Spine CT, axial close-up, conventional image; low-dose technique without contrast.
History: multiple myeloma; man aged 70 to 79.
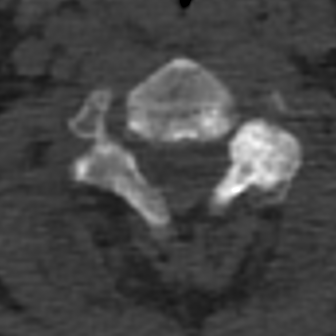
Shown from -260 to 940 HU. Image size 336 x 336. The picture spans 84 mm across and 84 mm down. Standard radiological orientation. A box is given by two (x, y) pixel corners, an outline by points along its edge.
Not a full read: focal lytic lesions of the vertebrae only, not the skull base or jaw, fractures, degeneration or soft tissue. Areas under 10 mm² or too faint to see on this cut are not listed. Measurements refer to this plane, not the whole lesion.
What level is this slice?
The slice cuts parts of C2 and C3.
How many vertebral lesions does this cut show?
No lytic lesion was outlined on this cut.